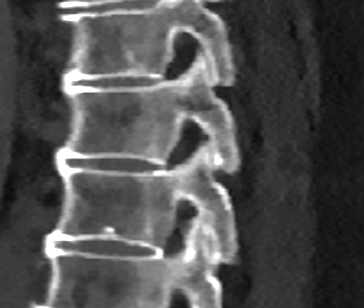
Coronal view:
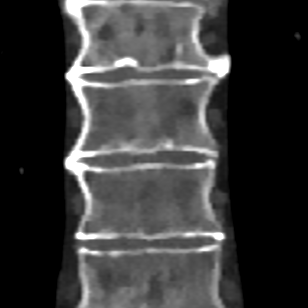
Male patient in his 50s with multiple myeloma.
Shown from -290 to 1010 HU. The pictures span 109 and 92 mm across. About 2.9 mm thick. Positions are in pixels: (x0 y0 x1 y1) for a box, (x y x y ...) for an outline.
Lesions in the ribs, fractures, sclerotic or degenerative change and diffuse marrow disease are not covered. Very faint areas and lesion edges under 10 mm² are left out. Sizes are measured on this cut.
Sagittal and coronal CT close-ups of one vertebra, monoenergetic 40 keV image; non-contrast, dual-layer spectral CT.
Thoracic spine.
The pictures are centered on T8. Neighbors in view: T7, T9 and T10.
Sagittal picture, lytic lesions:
14 x 6 mm focal osteolytic lesion, outline (133 104 138 107 127 117 129 123 97 123 92 115 92 111 98 108 114 111 119 115 125 107). Partly shown focal osteolytic lesion, outline (89 277 91 278 83 286 87 296 84 307 75 307 72 298 75 285).
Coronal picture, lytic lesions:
Focal osteolytic lesion, 6 x 5 mm, at (98 25 116 40). 8 x 5 mm focal osteolytic lesion, at (174 99 195 116). Focal osteolytic lesion, 10 x 7 mm, outline (100 269 111 270 115 278 117 271 128 271 131 282 117 284 115 292 106 292 98 281). 6 x 3 mm focal osteolytic lesion, at (150 277 160 295).
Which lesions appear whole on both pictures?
The lesion at (92 104 138 123) (sagittal) is the one at (174 99 195 116) (coronal): 14 mm front to back, 6 mm side to side, 6 mm tall.